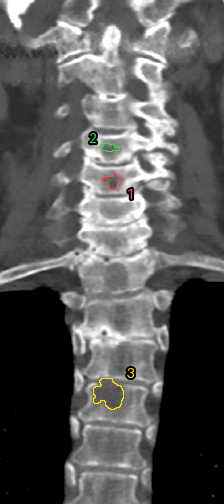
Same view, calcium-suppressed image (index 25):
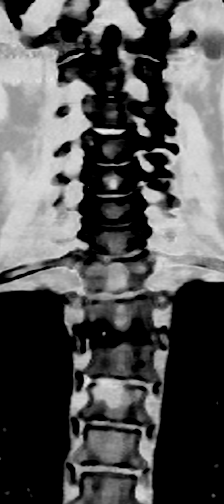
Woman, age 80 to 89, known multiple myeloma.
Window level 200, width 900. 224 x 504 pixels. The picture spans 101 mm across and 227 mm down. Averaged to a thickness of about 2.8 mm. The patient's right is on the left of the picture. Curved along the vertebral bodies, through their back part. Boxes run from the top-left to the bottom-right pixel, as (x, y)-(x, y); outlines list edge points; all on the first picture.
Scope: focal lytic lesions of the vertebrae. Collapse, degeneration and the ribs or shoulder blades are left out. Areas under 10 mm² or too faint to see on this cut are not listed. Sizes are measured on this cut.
First image: coronal reconstruction of a spine CT, monoenergetic 80 keV image; low-dose, no contrast.
The image shows C1 to T6.
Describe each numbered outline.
1. Focal lytic lesion, 0.9 x 0.6 cm, at (102, 174)-(121, 188).
2. Focal lytic lesion, 0.8 x 0.3 cm, at (102, 144)-(118, 150).
3. Focal lytic lesion, 1.4 x 1.2 cm, at (94, 379)-(122, 408).